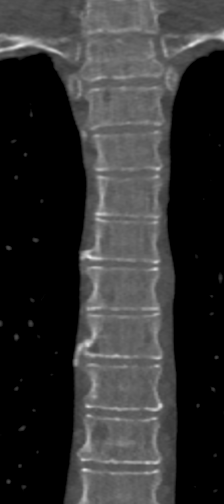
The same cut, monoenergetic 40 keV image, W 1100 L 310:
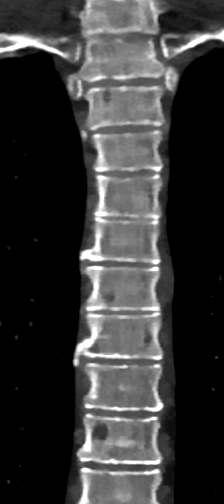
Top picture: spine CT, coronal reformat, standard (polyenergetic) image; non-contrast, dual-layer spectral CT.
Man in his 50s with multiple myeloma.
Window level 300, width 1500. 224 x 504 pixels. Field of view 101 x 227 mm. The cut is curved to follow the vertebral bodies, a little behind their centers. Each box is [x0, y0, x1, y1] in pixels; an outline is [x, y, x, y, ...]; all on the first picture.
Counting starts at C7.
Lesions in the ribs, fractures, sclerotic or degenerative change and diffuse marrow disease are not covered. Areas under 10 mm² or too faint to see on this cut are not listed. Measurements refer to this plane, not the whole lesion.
The image shows C7 to T10.
Spine lesions on this image:
5 x 3 mm focal osteolytic lesion, at [103, 91, 110, 101]. Focal osteolytic lesion, 6 x 2 mm, at [148, 189, 153, 201]. Focal osteolytic lesion, 6 x 4 mm, at [103, 291, 114, 300]. Focal osteolytic lesion, 6 x 3 mm, at [144, 330, 151, 342]. Focal osteolytic lesion, 8 x 7 mm, at [92, 421, 106, 438].
Summary: five focal osteolytic lesions. The largest measures 8 x 7 mm.